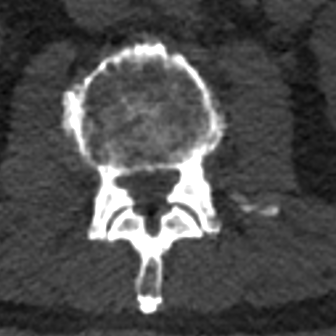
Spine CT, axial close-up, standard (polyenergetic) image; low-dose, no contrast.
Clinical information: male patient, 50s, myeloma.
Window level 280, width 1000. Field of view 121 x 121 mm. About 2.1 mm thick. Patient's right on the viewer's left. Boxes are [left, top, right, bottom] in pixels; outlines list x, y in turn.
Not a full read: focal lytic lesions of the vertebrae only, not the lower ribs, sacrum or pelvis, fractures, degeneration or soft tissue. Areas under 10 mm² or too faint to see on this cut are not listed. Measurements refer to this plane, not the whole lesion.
Region: lumbar spine.
Levels in the slice: L2 and L3.
L3 lies at [61, 42, 277, 239].
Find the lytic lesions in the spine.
44 mm focal osteolytic lesion, seen as 3 separate areas, of which the first was measured, outline [123, 63, 133, 70, 141, 70, 146, 63, 160, 63, 162, 70, 179, 70, 192, 82, 205, 113, 195, 127, 194, 138, 184, 141, 178, 125, 161, 119, 168, 105, 184, 108, 191, 115, 196, 113, 196, 106, 187, 104, 180, 95, 178, 80, 168, 88, 165, 101, 149, 101, 144, 91, 124, 91, 118, 80, 116, 101, 102, 109, 101, 124, 88, 117, 86, 102, 90, 85, 99, 76, 106, 76, 110, 65, 120, 70], [118, 123, 129, 133] and [130, 151, 142, 159]; about 70 HU inside. Focal osteolytic lesion, 8 mm, at [90, 134, 102, 156].
In all, two focal osteolytic lesions on this image. Largest: 44 mm.